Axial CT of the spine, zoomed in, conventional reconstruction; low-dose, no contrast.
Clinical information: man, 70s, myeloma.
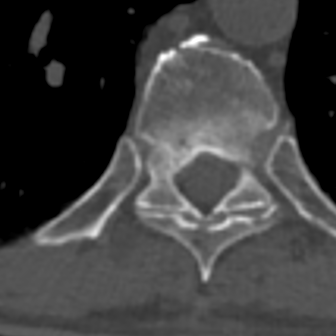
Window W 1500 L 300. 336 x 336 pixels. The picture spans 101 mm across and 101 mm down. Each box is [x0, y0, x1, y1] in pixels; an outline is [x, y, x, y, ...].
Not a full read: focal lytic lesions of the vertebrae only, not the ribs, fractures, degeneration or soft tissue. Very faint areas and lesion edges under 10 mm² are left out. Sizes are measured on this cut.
The slice lies in the thoracic spine.
Vertebra: [135, 35, 279, 216].
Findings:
14 x 8 mm focal osteolytic lesion, at [177, 51, 222, 78].
Total: one focal osteolytic lesion.